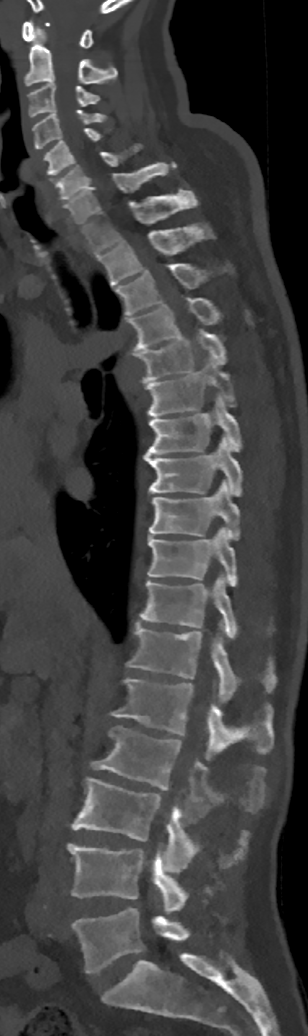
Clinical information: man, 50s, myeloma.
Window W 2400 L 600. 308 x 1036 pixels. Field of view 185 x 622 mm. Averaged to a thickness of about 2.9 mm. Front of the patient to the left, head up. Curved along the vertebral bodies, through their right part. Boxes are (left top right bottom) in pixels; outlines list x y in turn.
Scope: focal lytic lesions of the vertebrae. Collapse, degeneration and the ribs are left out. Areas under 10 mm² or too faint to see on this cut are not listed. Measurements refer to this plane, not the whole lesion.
Sagittal reconstruction of a spine CT, monoenergetic 40 keV image; unenhanced low-dose dual-energy scan.
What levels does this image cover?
The image shows C1 to L5.
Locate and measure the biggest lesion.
9 x 7 mm focal lytic lesion, at (183 422 195 433).
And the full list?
6 x 4 mm focal lytic lesion, at (43 88 50 97).
5 x 3 mm focal lytic lesion, at (40 133 44 140).
9 x 7 mm focal lytic lesion, at (183 422 195 433).
5 x 3 mm focal lytic lesion, at (178 504 185 508).
4 x 3 mm focal lytic lesion, at (172 547 177 552).